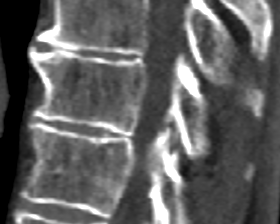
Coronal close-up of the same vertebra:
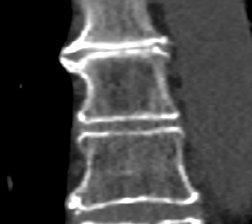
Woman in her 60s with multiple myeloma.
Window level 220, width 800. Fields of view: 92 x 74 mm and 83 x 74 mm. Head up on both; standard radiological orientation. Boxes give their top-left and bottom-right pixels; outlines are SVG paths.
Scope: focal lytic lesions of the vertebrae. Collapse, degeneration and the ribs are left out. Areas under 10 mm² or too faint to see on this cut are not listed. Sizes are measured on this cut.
Spine CT, one level in sagittal and coronal reformats, standard (polyenergetic) image; low-dose, no contrast.
Thoracic spine.
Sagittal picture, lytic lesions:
- 8 x 6 mm osteolytic lesion, in 2 parts (size of the first), x1=72 y1=14 x2=94 y2=36 and x1=78 y1=0 x2=94 y2=12.
- 6 x 5 mm osteolytic lesion, at x1=114 y1=31 x2=129 y2=48.
- 8 x 6 mm osteolytic lesion, in 3 parts (size of the first), x1=102 y1=80 x2=121 y2=104, x1=62 y1=71 x2=80 y2=97 and x1=89 y1=89 x2=100 y2=104.
- 7 x 3 mm osteolytic lesion, at x1=63 y1=147 x2=71 y2=167.
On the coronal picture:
- 14 x 8 mm osteolytic lesion, in 2 parts (size of the first), x1=100 y1=76 x2=129 y2=110 and x1=136 y1=63 x2=153 y2=108.
- 9 x 7 mm osteolytic lesion, at x1=92 y1=145 x2=118 y2=169.
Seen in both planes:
Sagittal x1=63 y1=147 x2=71 y2=167 matches coronal x1=92 y1=145 x2=118 y2=169; AP 3 mm, transverse 9 mm, craniocaudal 8 mm.